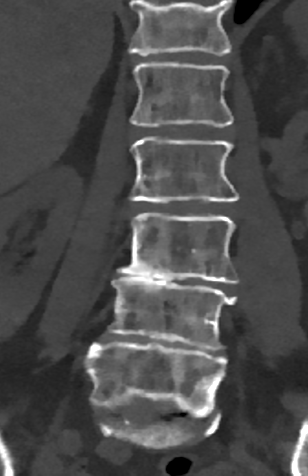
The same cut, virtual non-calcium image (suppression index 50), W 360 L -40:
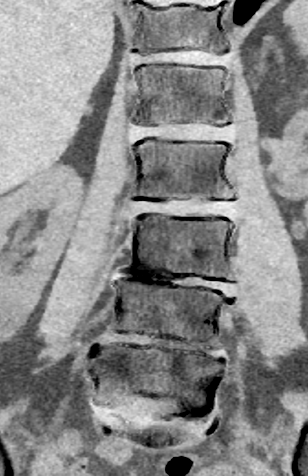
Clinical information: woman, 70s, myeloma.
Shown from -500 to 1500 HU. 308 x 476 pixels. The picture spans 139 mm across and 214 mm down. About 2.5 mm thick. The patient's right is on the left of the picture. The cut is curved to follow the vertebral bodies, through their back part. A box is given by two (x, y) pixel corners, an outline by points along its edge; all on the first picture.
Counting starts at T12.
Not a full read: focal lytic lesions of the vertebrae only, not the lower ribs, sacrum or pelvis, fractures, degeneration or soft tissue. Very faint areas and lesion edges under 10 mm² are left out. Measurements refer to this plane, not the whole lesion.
Top picture: coronal reconstruction of a spine CT, virtual monoenergetic reconstruction at 40 keV; low-dose technique without contrast.
The image shows T12 to L5.
Findings:
Osteolytic lesion, 11 x 5 mm, at (144, 73)-(154, 96). Osteolytic lesion, 10 x 5 mm, at (210, 78)-(220, 100). 6 x 4 mm osteolytic lesion, at (222, 188)-(232, 196). Osteolytic lesion, 8 x 5 mm, at (146, 227)-(157, 244). 20 x 10 mm osteolytic lesion, at (170, 221)-(192, 264). Osteolytic lesion, 6 x 4 mm, at (164, 301)-(175, 310). Osteolytic lesion, 8 x 6 mm, at (153, 359)-(169, 371). 13 x 7 mm osteolytic lesion, at (180, 369)-(200, 396).
In all, eight osteolytic lesions on this image. Largest: 20 x 10 mm.